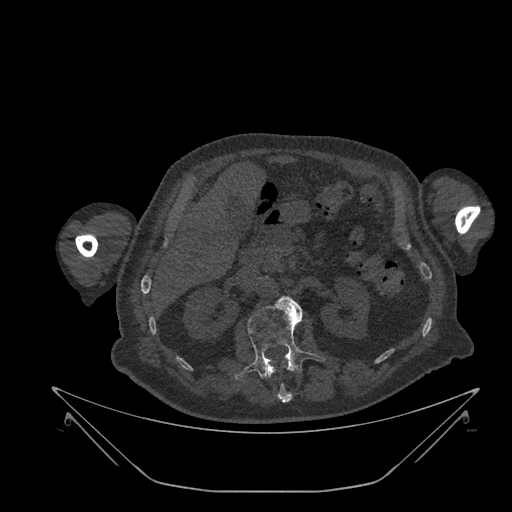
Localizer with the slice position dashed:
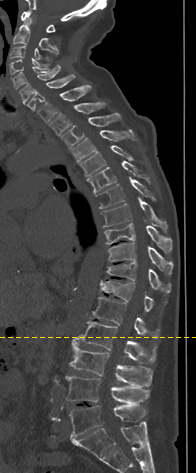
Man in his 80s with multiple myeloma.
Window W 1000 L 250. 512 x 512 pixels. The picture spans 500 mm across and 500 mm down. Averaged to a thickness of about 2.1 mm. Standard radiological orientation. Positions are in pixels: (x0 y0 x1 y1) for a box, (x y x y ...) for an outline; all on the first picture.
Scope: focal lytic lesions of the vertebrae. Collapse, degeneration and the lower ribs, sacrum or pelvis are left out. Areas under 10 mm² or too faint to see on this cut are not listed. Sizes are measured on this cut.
Top picture: CT, axial slice, full field of view, conventional reconstruction; non-contrast, dual-layer spectral CT.
The slice cuts parts of L1 and L2.
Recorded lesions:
[{"label": "focal lytic lesion", "size": "18 by 6 mm", "location": "(250 334 261 349)"},
{"label": "focal lytic lesion", "size": "25 by 16 mm", "location": "(266 309 286 328)"}]